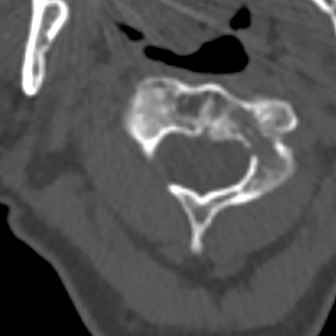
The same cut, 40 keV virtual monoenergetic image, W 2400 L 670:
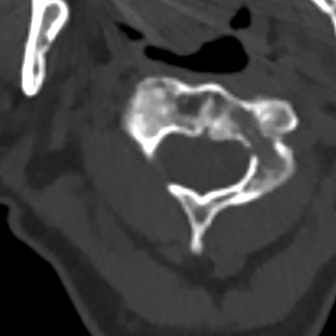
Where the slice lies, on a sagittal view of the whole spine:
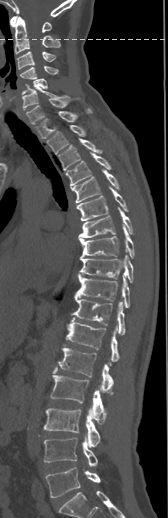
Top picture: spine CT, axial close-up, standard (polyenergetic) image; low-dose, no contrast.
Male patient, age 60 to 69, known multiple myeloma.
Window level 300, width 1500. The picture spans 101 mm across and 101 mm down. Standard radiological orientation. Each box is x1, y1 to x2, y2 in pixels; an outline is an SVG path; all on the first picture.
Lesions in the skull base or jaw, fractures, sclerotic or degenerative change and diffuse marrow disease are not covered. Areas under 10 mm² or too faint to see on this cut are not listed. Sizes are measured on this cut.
This is C2.
Vertebra: x1=127 y1=75 x2=298 y2=253.
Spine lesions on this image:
0.8 x 0.5 cm focal lytic lesion, at x1=179 y1=98 x2=200 y2=113. 1.6 x 0.5 cm focal lytic lesion, outline M232 111H245L249 115L259 134L269 142L264 152L254 151L253 144L245 136L240 124L231 118Z.
Total: two focal lytic lesions. Largest: 1.6 x 0.5 cm.